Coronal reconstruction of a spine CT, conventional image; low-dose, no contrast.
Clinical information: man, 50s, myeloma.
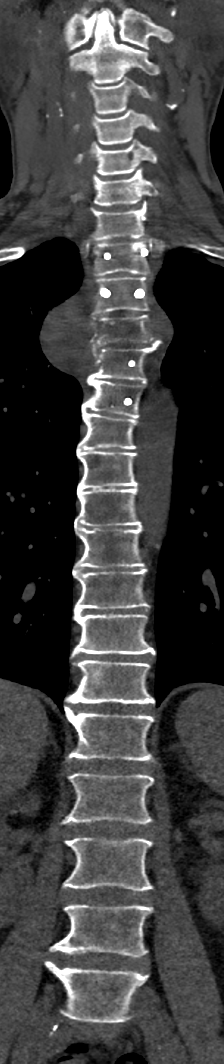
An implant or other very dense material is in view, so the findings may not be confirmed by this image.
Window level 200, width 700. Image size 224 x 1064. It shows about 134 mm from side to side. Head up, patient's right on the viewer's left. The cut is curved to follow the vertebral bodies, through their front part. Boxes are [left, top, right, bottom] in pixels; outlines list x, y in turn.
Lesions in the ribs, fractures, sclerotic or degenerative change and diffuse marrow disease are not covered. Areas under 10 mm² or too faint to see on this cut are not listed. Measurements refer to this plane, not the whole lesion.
Vertebrae in view: C1 to L5.
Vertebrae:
C1: [67, 9, 173, 49]
C2: [70, 16, 158, 84]
C3: [89, 78, 155, 113]
C4: [75, 110, 155, 144]
C5: [76, 140, 157, 174]
C6: [72, 169, 158, 205]
C7: [92, 202, 145, 239]
T1: [94, 242, 148, 275]
T2: [93, 276, 149, 312]
T3: [96, 316, 151, 341]
T4: [91, 348, 154, 382]
T5: [83, 379, 143, 416]
T6: [78, 412, 136, 449]
T7: [77, 452, 136, 488]
T8: [76, 489, 139, 525]
T9: [76, 528, 143, 567]
T10: [74, 570, 148, 613]
T11: [72, 615, 154, 654]
T12: [65, 661, 154, 703]
L1: [65, 709, 152, 760]
L2: [63, 774, 152, 823]
L3: [64, 838, 152, 890]
L4: [50, 905, 152, 955]
L5: [45, 962, 147, 1021]
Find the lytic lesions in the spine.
| Label | Size on this cut | Position |
|---|---|---|
| focal lytic lesion | 5 x 4 mm | [127, 151, 133, 159] |
| focal lytic lesion | 16 x 9 mm | seen as 2 separate areas, of which the first was measured, [90, 468, 115, 483] and [87, 455, 101, 468] |
| focal lytic lesion | 24 x 18 mm | outline [106, 493, 116, 493, 120, 495, 119, 512, 123, 514, 123, 518, 120, 521, 117, 515, 114, 518, 110, 518, 108, 522, 97, 523, 87, 515, 86, 504, 93, 495] |
| focal lytic lesion | 20 x 13 mm | [98, 531, 120, 562] |
| focal lytic lesion | 5 x 4 mm | [87, 854, 94, 861] |